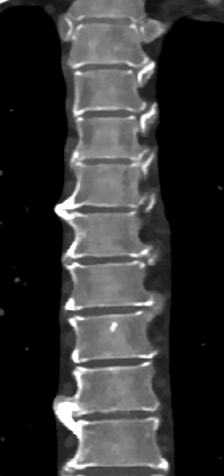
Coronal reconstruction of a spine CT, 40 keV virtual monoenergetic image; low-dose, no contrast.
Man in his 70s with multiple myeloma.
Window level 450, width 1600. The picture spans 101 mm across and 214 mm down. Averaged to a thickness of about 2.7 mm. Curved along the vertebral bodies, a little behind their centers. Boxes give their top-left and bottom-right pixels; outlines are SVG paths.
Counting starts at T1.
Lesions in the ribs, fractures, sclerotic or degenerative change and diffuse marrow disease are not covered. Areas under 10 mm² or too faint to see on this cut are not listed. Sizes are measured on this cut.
Levels shown: T1 to T10.
Recorded lesions:
1.2 x 0.5 cm lytic lesion, at x1=79 y1=82 x2=91 y2=107. Lytic lesion, 0.6 x 0.4 cm, at x1=82 y1=134 x2=91 y2=144. Lytic lesion, 0.7 x 0.4 cm, at x1=118 y1=135 x2=132 y2=147.
In all, three lytic lesions on this image. Largest: 1.2 x 0.5 cm.